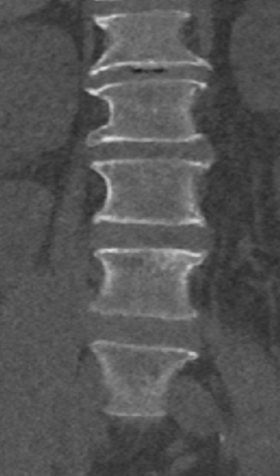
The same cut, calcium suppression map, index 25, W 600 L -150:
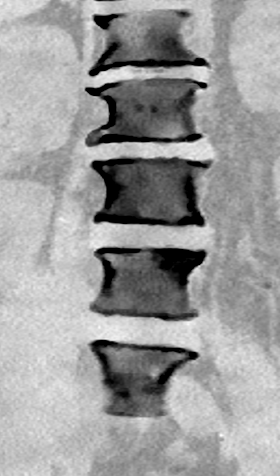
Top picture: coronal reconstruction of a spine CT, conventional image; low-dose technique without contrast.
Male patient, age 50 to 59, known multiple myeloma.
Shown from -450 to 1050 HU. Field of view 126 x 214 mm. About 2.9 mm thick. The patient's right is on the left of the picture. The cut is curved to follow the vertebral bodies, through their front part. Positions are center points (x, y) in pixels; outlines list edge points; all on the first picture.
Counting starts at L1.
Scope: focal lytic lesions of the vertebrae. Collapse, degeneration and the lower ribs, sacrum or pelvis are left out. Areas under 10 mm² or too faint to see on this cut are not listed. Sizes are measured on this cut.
The image shows L1 to L5.
Lesions:
No lytic lesion was outlined on this cut.